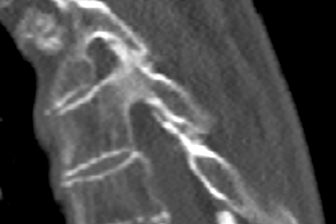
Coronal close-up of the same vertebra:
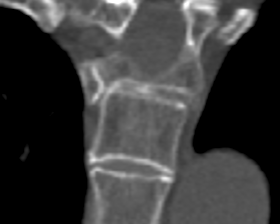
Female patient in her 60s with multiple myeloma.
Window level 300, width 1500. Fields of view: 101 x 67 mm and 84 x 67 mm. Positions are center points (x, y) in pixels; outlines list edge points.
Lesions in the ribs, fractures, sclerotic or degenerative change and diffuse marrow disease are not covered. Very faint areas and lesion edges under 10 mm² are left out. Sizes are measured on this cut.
Sagittal and coronal CT close-ups of one vertebra, standard (polyenergetic) image; low-dose technique without contrast.
The pictures show the thoracic spine.
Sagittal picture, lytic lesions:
Lytic lesion, 15 mm, outline (86, 108) (95, 114) (98, 131) (108, 132) (112, 141) (110, 145) (100, 147) (96, 151) (86, 150) (83, 143) (88, 140) (88, 136) (83, 125) (74, 118) (75, 112).
Lytic lesion, partly visible, at center (113, 214).
Lytic lesion, 11 mm, at center (137, 181).
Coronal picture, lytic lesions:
Lytic lesion, 13 mm, outline (112, 103) (119, 108) (124, 106) (125, 112) (116, 123) (116, 139) (112, 146) (108, 146) (104, 142) (104, 130).
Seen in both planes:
The lesion at center (93, 129) (sagittal) is the one at center (114, 124) (coronal): 12 mm front to back, 6 mm side to side, 13 mm tall.